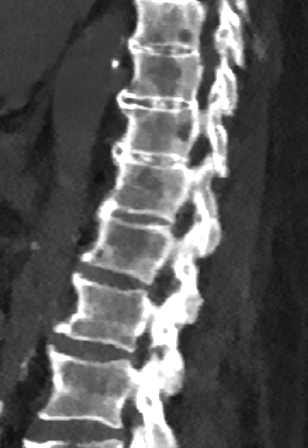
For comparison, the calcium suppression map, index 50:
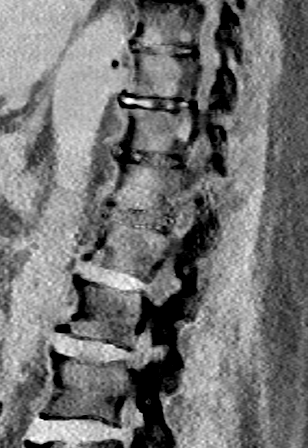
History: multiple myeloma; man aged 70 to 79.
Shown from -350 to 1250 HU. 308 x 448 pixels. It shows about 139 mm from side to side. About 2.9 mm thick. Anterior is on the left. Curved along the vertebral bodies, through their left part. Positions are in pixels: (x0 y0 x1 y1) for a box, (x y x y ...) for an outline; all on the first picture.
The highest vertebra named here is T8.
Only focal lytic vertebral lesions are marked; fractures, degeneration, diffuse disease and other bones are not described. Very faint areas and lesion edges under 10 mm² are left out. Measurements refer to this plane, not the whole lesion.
First image: spine CT, sagittal reformat, 40 keV virtual monoenergetic image; low-dose technique without contrast.
Levels shown: T8 to L3.
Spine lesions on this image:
7 by 5 mm lytic lesion, at (178 30 190 41).
14 by 8 mm lytic lesion, outline (164 58 168 59 174 67 179 69 179 74 177 76 172 73 161 76 158 73 150 72 148 70 149 68 159 67 161 65 161 60).
9 by 5 mm lytic lesion, at (178 122 190 140).
7 by 5 mm lytic lesion, at (137 169 149 183).